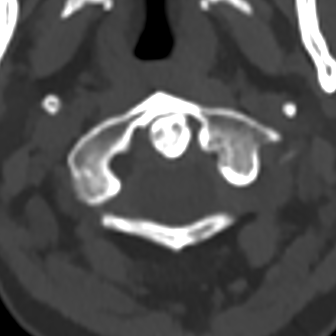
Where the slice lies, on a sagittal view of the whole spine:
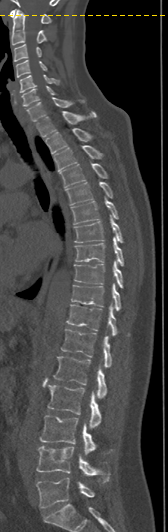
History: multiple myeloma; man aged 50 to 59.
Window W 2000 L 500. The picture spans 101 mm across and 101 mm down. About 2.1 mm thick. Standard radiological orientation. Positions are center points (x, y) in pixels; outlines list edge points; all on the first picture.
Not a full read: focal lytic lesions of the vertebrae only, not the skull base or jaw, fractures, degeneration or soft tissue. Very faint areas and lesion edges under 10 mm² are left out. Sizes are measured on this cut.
Top picture: transverse CT image centered on the spine, virtual monoenergetic reconstruction at 40 keV; unenhanced low-dose dual-energy scan.
The slice cuts parts of C1 and C2.
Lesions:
No focal lytic lesion is marked on this image.